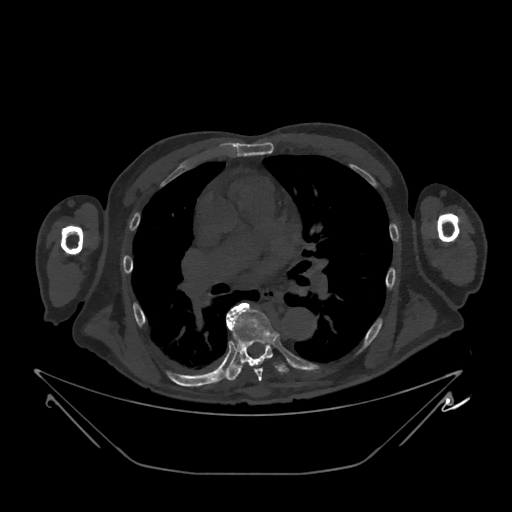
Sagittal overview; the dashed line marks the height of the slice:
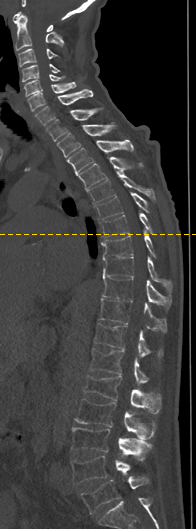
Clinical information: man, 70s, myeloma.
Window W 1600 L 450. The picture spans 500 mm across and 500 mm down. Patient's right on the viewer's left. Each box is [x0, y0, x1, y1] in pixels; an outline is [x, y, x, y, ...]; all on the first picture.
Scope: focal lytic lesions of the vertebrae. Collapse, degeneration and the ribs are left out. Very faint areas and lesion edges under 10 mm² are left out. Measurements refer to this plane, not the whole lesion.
First image: CT, axial slice, full field of view, virtual monoenergetic reconstruction at 40 keV; low-dose, no contrast.
The slice cuts parts of T7 and T8.
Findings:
No lytic lesion is recorded on this cut.